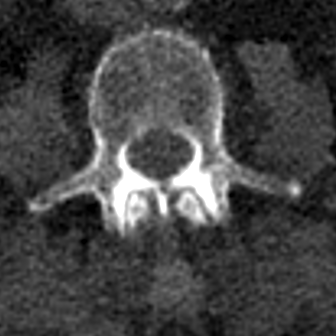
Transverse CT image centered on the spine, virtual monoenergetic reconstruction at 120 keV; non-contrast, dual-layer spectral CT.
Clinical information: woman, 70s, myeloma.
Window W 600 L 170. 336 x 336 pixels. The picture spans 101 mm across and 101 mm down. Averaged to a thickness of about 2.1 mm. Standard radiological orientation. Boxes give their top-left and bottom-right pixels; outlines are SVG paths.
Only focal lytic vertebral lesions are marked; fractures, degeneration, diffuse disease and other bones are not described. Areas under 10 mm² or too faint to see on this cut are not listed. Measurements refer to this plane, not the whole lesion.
The slice lies in the lumbar spine.
The slice cuts parts of L2 and L3.
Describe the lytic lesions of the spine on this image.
Lytic lesion, 1.2 x 0.8 cm, at x1=180 y1=87 x2=208 y2=125.
Total: one lytic lesion.